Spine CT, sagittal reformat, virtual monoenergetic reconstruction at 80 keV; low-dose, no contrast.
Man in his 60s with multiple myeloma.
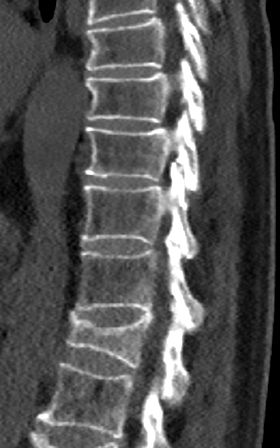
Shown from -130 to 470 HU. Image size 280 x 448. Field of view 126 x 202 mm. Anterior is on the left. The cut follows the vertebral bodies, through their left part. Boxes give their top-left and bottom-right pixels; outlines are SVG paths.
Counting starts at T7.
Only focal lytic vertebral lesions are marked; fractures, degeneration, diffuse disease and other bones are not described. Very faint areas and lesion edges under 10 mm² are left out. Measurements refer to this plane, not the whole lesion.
Levels shown: T7 to L3.
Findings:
5 x 3 mm focal osteolytic lesion, at x1=109 y1=51 x2=116 y2=60. 4 x 3 mm focal osteolytic lesion, at x1=99 y1=155 x2=106 y2=163. Focal osteolytic lesion, 10 x 4 mm, at x1=92 y1=212 x2=100 y2=233.
Total: three focal osteolytic lesions. Largest: 10 x 4 mm.